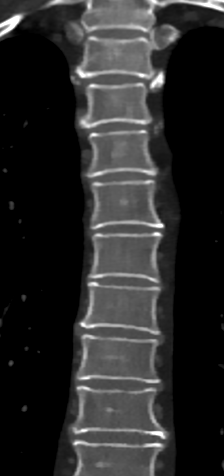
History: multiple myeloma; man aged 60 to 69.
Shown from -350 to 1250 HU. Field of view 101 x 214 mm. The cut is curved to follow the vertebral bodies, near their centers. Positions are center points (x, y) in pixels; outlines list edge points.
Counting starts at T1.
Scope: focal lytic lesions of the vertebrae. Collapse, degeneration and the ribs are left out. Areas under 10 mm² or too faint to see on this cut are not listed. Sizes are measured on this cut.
Coronal reconstruction of a spine CT, virtual monoenergetic reconstruction at 40 keV; low-dose technique without contrast.
Levels shown: T1 to T10.
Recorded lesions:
Osteolytic lesion, partly visible, at center (141, 3).